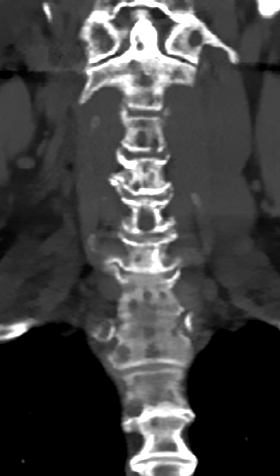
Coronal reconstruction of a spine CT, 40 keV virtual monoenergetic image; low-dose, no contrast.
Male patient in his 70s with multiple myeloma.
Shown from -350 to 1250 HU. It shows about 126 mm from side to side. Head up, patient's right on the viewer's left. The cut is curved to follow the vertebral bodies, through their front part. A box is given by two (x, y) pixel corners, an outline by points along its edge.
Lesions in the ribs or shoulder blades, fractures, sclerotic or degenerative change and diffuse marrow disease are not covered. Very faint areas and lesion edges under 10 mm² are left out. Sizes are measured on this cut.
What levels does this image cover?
Vertebrae in view: C1 to T4.
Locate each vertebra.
C1: (83, 12)-(236, 61)
C2: (81, 14)-(195, 110)
C3: (120, 113)-(164, 151)
C4: (111, 153)-(170, 194)
C5: (118, 188)-(173, 233)
C6: (89, 233)-(175, 273)
C7: (113, 267)-(181, 317)
T1: (109, 319)-(191, 369)
T2: (124, 368)-(190, 422)
T3: (132, 413)-(194, 462)
T4: (133, 461)-(194, 475)
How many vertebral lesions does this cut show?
Ten osteolytic lesions.
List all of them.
Osteolytic lesion, 14 x 7 mm, outline (131, 60) (137, 62) (138, 68) (151, 77) (152, 81) (148, 86) (143, 86) (135, 82) (137, 76) (132, 73) (128, 67).
Osteolytic lesion, 6 x 5 mm, seen as 2 separate areas, of which the first was measured, (137, 132)-(147, 145) and (150, 136)-(158, 148).
Osteolytic lesion, 10 x 8 mm, at (137, 209)-(154, 230).
Osteolytic lesion, 9 x 6 mm, at (142, 290)-(155, 307).
Osteolytic lesion, 7 x 6 mm, at (117, 345)-(129, 360).
Osteolytic lesion, 9 x 5 mm, at (143, 326)-(162, 337).
Osteolytic lesion, 7 x 6 mm, at (146, 344)-(159, 357).
Osteolytic lesion, 9 x 7 mm, at (126, 400)-(142, 416).
Osteolytic lesion, 8 x 3 mm, at (159, 444)-(175, 450).
Osteolytic lesion, partly visible, at (153, 466)-(168, 475).